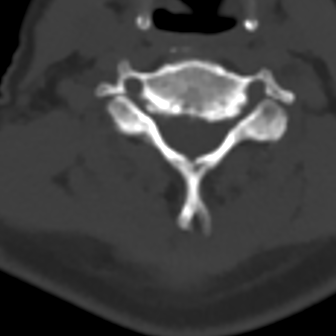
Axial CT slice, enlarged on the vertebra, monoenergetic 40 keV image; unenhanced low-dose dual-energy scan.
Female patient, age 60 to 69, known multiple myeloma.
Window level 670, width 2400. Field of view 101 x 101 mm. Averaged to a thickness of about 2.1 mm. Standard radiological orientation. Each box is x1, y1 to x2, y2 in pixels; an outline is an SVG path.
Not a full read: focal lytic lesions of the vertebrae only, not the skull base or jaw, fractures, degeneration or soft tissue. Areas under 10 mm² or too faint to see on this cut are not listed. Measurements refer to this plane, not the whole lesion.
Region: cervical spine.
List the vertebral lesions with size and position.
No lytic lesion was outlined on this cut.